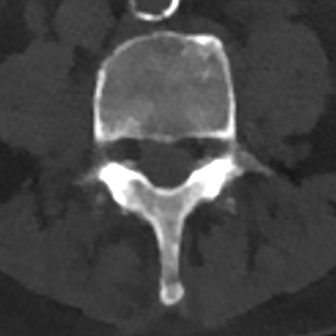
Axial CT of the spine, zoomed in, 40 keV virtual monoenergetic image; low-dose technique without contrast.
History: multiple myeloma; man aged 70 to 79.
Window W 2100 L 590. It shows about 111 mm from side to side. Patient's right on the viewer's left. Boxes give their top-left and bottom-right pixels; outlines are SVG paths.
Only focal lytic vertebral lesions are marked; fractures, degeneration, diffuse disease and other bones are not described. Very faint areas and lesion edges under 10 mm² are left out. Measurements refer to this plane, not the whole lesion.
Region: lumbar spine.
Vertebra: x1=83 y1=31 x2=262 y2=304.
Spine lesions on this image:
No lytic lesion was outlined on this cut.